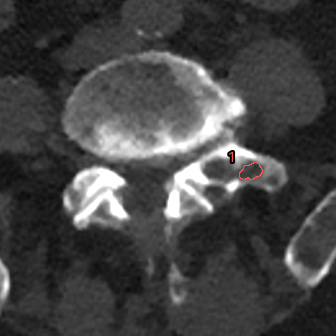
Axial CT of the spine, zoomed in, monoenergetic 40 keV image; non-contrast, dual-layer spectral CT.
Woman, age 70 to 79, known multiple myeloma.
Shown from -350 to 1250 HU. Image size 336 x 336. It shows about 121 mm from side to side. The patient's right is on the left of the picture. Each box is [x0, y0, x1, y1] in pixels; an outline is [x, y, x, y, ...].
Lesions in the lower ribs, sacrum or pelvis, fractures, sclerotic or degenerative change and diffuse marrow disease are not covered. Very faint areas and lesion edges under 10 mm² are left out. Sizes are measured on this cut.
Lumbar spine.
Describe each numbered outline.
1. Focal osteolytic lesion, 8 x 5 mm, at [240, 163, 261, 178].